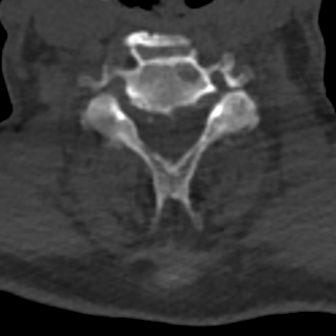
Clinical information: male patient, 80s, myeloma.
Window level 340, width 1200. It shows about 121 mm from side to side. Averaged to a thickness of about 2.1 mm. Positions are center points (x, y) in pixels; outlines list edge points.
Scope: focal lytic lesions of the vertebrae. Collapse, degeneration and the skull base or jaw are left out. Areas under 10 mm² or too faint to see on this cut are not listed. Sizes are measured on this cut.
Transverse CT image centered on the spine, conventional reconstruction; non-contrast, dual-layer spectral CT.
The slice lies in the cervical spine.
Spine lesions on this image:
Focal osteolytic lesion, 7 x 5 mm, at center (187, 73).